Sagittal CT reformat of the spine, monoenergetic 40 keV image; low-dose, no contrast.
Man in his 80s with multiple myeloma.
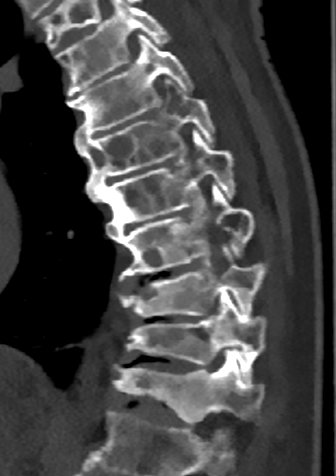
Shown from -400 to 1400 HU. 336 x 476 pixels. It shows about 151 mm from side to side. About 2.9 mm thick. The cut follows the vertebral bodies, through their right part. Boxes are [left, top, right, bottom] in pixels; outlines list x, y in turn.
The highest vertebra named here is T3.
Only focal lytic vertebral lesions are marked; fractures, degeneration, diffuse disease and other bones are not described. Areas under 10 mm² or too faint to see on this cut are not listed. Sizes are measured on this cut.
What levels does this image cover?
Vertebrae in view: T3 to L1.
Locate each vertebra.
T3: [17, 0, 52, 17]; T4: [40, 0, 136, 48]; T5: [58, 0, 166, 94]; T6: [69, 36, 192, 135]; T7: [76, 81, 215, 186]; T8: [86, 132, 235, 231]; T9: [108, 186, 255, 278]; T10: [121, 265, 263, 316]; T11: [128, 294, 264, 378]; T12: [115, 351, 263, 423]; L1: [84, 411, 233, 475]
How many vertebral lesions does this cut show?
Twelve focal lytic lesions.
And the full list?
- 4 x 3 mm focal lytic lesion, at [52, 16, 59, 24].
- 12 x 8 mm focal lytic lesion, at [69, 2, 91, 22].
- 9 x 5 mm focal lytic lesion, at [91, 148, 103, 166].
- 14 x 12 mm focal lytic lesion, in 2 parts (size of the first), [105, 136, 133, 166] and [130, 152, 144, 162].
- 8 x 6 mm focal lytic lesion, at [154, 140, 166, 156].
- 14 x 5 mm focal lytic lesion, at [143, 178, 163, 205].
- 10 x 8 mm focal lytic lesion, at [143, 249, 161, 266].
- 4 x 3 mm focal lytic lesion, at [230, 217, 237, 225].
- 8 x 4 mm focal lytic lesion, at [141, 290, 157, 298].
- 28 x 8 mm focal lytic lesion, outline [171, 328, 180, 328, 184, 330, 202, 328, 209, 335, 207, 340, 203, 340, 194, 333, 185, 331, 182, 339, 169, 341, 168, 343, 170, 344, 167, 347, 159, 343, 154, 345, 148, 344, 150, 337, 164, 336, 167, 333, 166, 329].
- 6 x 4 mm focal lytic lesion, at [138, 378, 149, 387].
- 22 x 10 mm focal lytic lesion, outline [154, 435, 167, 435, 172, 445, 154, 455, 146, 464, 148, 467, 146, 472, 141, 474, 137, 470, 137, 465, 143, 459, 145, 447, 151, 444].